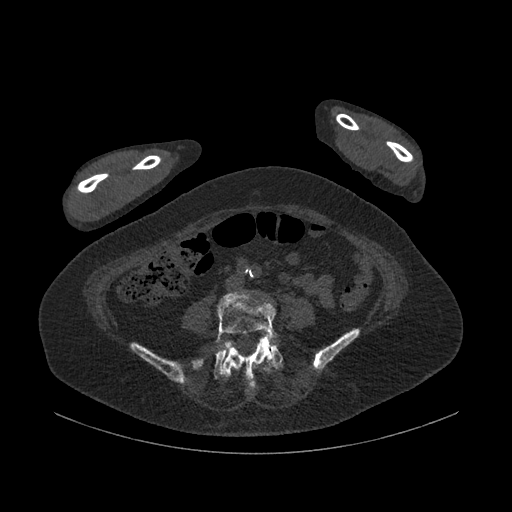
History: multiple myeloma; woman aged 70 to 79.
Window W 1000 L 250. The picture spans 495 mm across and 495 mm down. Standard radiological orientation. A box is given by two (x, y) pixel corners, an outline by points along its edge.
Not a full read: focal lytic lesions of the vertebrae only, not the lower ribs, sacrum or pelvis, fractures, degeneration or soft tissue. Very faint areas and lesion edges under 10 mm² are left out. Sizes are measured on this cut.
Axial CT slice of the trunk, conventional reconstruction; non-contrast, dual-layer spectral CT.
Region: lumbar spine.
The slice cuts parts of L4 and L5.
L4 lies at (217, 293)-(275, 379).
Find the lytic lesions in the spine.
Osteolytic lesion, 1.4 x 1.0 cm, at (222, 314)-(234, 327). 1.1 x 0.6 cm osteolytic lesion, at (240, 319)-(246, 329). 1.4 x 0.7 cm osteolytic lesion, at (254, 314)-(267, 321).
Summary: three osteolytic lesions.